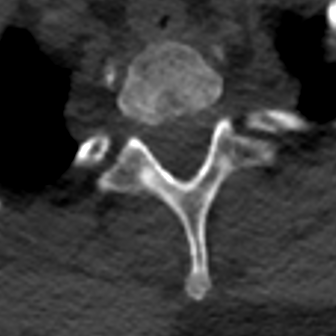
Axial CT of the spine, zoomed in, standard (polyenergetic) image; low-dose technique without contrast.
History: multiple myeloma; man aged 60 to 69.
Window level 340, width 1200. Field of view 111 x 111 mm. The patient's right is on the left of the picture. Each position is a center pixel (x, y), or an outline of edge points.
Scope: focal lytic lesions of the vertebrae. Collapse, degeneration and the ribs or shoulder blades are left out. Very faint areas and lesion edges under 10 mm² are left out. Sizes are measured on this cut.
The slice lies in the thoracic spine.
Spine lesions on this image:
No lytic lesion is recorded on this cut.